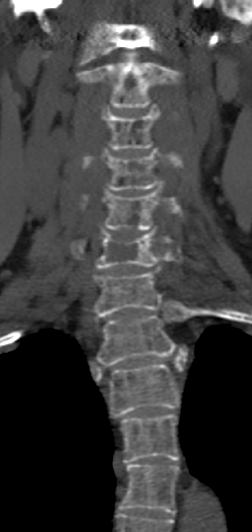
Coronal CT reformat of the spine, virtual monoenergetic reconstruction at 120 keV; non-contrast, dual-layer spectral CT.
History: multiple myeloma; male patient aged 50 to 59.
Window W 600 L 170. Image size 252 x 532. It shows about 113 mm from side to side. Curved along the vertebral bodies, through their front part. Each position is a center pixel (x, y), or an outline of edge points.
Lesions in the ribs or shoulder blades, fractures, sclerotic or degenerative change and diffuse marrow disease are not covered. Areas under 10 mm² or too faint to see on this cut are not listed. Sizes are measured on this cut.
The image shows C1 to T5.
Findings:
[{"label": "osteolytic lesion", "size": "6 mm", "location": "center (130, 83)"},
{"label": "osteolytic lesion", "size": "14 mm", "location": "center (129, 131)"},
{"label": "osteolytic lesion", "size": "9 mm", "location": "seen as 3 separate areas, of which the first was measured, center (136, 165), center (121, 181) and center (137, 181)"},
{"label": "osteolytic lesion", "size": "12 mm", "location": "center (133, 213)"},
{"label": "osteolytic lesion", "size": "15 mm", "location": "center (122, 251)"},
{"label": "osteolytic lesion", "size": "4 mm", "location": "center (117, 383)"},
{"label": "osteolytic lesion", "size": "6 mm", "location": "center (119, 400)"},
{"label": "osteolytic lesion", "size": "6 mm", "location": "center (152, 427)"},
{"label": "osteolytic lesion", "size": "5 mm", "location": "center (166, 425)"},
{"label": "osteolytic lesion", "size": "10 mm", "location": "center (163, 493)"}]